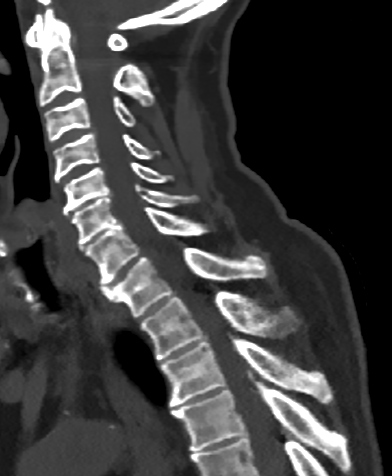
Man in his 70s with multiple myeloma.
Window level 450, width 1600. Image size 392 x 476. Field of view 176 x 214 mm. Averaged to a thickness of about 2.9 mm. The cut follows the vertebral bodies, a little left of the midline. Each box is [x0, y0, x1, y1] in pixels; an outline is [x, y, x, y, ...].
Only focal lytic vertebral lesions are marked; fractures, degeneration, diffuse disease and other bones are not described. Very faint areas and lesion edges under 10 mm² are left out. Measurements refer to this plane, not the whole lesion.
Sagittal CT reformat of the spine, 40 keV virtual monoenergetic image; low-dose technique without contrast.
The image shows C1 to T5.
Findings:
| Label | Size on this cut | Position |
|---|---|---|
| osteolytic lesion | 6 x 3 mm | [240, 451, 247, 464] |